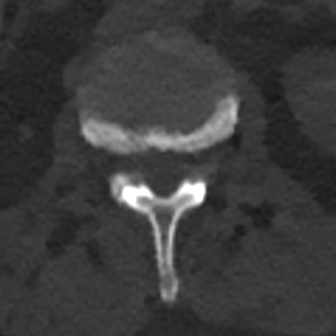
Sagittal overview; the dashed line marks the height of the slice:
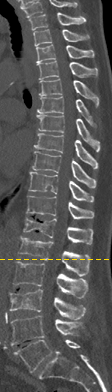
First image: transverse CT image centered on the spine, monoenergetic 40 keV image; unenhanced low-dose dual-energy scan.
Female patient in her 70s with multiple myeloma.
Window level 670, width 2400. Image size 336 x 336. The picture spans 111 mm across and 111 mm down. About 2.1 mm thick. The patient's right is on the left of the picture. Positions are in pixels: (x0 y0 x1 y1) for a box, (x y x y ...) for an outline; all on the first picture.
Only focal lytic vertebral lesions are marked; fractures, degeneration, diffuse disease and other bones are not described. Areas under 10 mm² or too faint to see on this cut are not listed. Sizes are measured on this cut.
This is L1.
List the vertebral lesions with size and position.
No lytic lesion was outlined on this cut.